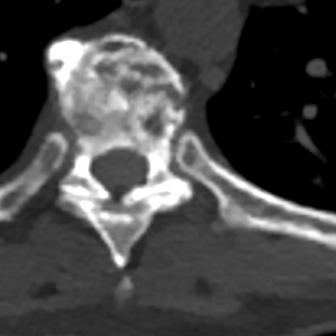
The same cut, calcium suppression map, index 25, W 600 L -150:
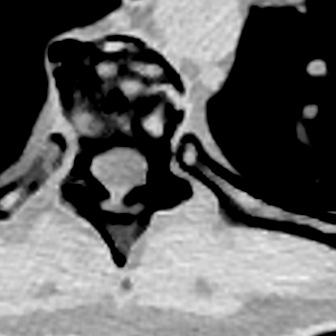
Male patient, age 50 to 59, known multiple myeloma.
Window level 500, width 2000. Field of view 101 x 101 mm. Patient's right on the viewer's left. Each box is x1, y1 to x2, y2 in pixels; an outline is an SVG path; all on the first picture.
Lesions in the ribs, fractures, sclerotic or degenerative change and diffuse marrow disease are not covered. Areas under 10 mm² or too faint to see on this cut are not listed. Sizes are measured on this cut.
First image: transverse CT image centered on the spine, virtual monoenergetic reconstruction at 40 keV; non-contrast, dual-layer spectral CT.
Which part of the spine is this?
Region: thoracic spine.
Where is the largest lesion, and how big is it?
11 x 5 mm focal lytic lesion, in 2 parts (size of the first), outline M155 84H170L185 99V104L177 108L164 90L154 91Z and x1=145 y1=114 x2=162 y2=135.
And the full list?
5 x 2 mm focal lytic lesion, at x1=98 y1=65 x2=113 y2=73.
6 x 3 mm focal lytic lesion, at x1=104 y1=42 x2=123 y2=51.
8 x 3 mm focal lytic lesion, at x1=134 y1=65 x2=159 y2=76.
11 x 5 mm focal lytic lesion, in 2 parts (size of the first), outline M155 84H170L185 99V104L177 108L164 90L154 91Z and x1=145 y1=114 x2=162 y2=135.